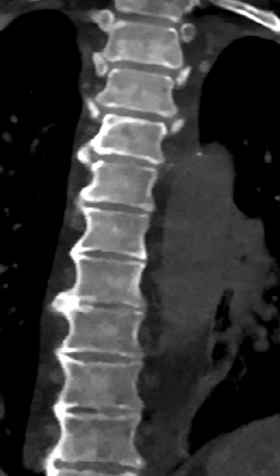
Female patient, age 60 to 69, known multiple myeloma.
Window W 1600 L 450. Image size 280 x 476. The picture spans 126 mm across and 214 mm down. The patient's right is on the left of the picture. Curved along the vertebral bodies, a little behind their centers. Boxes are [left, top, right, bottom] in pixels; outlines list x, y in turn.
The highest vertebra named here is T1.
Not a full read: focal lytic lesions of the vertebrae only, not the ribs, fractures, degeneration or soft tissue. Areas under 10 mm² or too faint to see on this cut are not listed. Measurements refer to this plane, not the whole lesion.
Coronal reconstruction of a spine CT, 40 keV virtual monoenergetic image; unenhanced low-dose dual-energy scan.
Levels shown: T1 to T11.
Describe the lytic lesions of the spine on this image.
[{"label": "osteolytic lesion", "size": "partly visible", "location": "[178, 0, 188, 9]"},
{"label": "osteolytic lesion", "size": "4 x 4 mm", "location": "[115, 395, 123, 403]"},
{"label": "osteolytic lesion", "size": "5 x 2 mm", "location": "[69, 420, 79, 425]"},
{"label": "osteolytic lesion", "size": "6 x 2 mm", "location": "[124, 428, 129, 440]"}]